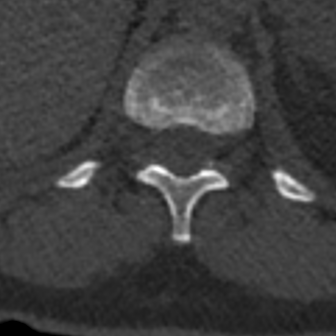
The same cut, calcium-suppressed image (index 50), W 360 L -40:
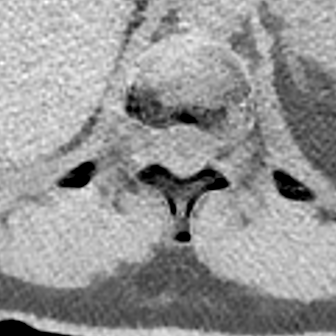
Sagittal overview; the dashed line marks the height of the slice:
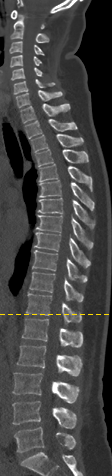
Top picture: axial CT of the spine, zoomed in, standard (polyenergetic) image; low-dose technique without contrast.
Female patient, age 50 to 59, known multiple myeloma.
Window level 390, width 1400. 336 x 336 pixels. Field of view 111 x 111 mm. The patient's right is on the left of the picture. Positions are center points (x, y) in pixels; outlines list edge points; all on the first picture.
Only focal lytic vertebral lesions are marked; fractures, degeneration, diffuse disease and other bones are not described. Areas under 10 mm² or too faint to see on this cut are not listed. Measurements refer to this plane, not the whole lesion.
The slice passes through T12.
Spine lesions on this image:
No lytic lesion is recorded on this cut.